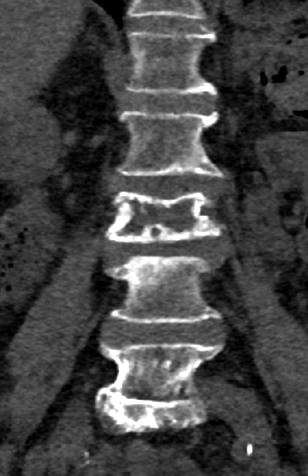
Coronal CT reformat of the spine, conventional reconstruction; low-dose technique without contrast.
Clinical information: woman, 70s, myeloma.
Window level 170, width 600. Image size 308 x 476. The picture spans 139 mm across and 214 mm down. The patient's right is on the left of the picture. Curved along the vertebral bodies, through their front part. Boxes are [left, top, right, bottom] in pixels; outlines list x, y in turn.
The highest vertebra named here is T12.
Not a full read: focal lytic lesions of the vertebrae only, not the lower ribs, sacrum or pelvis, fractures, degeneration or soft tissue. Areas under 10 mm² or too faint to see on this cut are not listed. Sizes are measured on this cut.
Levels shown: T12 to L5.
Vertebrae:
T12: [128, 0, 205, 18]
L1: [126, 32, 214, 93]
L2: [118, 112, 222, 176]
L3: [106, 192, 220, 242]
L4: [107, 257, 219, 322]
L5: [98, 344, 220, 405]
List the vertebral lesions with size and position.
- Partly shown focal lytic lesion, at [163, 0, 177, 9].
- 35 x 16 mm focal lytic lesion, in 3 parts (size of the first), outline [131, 200, 138, 202, 138, 207, 144, 214, 147, 212, 146, 204, 150, 204, 152, 207, 170, 208, 174, 204, 181, 204, 188, 200, 194, 224, 177, 231, 174, 227, 162, 222, 146, 223, 139, 231, 120, 234, 134, 215], [151, 192, 166, 199] and [169, 192, 181, 198]; attenuation near 40 HU.